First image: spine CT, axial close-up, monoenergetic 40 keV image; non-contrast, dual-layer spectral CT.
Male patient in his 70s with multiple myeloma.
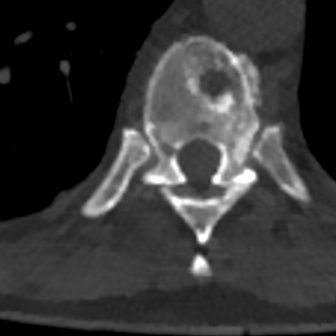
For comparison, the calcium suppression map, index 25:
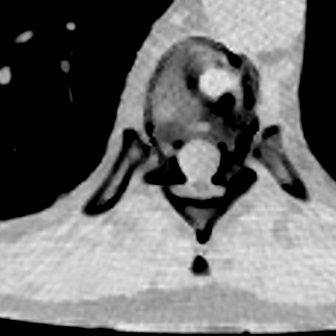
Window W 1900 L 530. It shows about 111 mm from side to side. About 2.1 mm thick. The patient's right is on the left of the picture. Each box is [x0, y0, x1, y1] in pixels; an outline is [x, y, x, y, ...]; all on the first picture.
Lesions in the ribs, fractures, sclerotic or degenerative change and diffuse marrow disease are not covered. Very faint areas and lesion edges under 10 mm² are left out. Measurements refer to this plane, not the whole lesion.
Thoracic spine.
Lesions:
No focal lytic lesion is marked on this image.